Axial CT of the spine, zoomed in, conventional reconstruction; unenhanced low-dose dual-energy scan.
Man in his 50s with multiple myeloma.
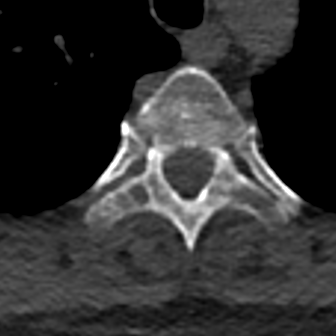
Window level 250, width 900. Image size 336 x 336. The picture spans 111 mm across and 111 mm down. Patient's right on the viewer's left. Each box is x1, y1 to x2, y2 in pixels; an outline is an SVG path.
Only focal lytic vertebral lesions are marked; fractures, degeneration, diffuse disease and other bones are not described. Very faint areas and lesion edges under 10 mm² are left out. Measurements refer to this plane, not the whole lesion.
The slice lies in the thoracic spine.
The slice cuts parts of T3 and T4.
Recorded lesions:
No focal lytic lesion is marked on this image.